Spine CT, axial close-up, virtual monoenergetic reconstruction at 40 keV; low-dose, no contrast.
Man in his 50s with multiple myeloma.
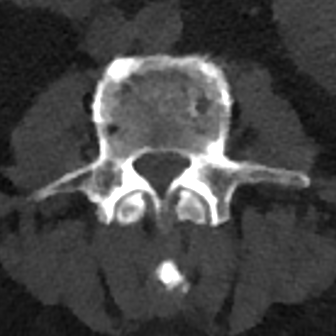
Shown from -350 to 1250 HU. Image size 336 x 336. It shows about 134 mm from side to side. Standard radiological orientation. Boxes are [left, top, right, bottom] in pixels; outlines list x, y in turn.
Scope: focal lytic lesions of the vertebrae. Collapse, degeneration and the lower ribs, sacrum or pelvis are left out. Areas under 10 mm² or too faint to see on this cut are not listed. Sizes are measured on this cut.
The slice lies in the lumbar spine.
Levels in the slice: L3 and L4.
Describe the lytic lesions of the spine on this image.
5 by 3 mm osteolytic lesion, at [107, 124, 117, 133]. 8 by 5 mm osteolytic lesion, at [195, 94, 211, 113].
Total: two osteolytic lesions. Largest: 8 by 5 mm.